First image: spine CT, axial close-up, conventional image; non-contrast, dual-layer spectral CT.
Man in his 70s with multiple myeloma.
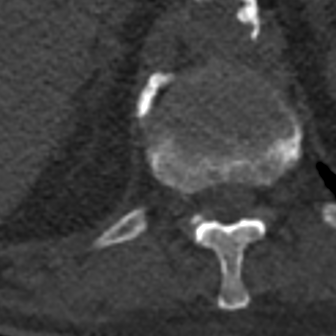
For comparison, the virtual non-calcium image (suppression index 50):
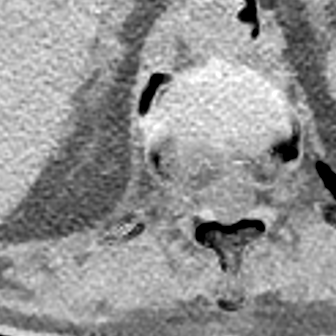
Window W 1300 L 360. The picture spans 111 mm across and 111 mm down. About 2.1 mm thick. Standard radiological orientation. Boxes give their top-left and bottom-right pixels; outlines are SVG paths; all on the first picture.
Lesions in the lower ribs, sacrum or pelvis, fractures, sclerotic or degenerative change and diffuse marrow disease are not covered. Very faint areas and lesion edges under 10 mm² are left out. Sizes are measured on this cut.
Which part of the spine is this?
The slice lies in the thoracic and lumbar spine.
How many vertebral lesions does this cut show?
No focal lytic lesion is marked on this image.